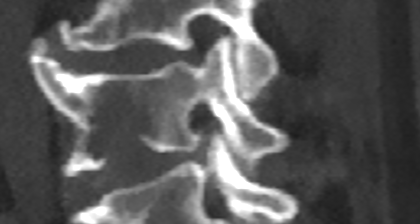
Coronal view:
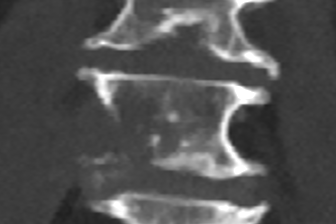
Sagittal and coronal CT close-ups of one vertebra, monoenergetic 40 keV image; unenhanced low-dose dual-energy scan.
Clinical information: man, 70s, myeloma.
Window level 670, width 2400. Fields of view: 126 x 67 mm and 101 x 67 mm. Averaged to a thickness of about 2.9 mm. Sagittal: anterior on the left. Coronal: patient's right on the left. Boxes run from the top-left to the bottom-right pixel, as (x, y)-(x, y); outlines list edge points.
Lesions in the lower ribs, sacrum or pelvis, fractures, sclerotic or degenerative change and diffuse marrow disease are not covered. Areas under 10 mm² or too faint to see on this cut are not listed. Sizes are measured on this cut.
Region: lumbar spine.
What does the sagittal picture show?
Focal osteolytic lesion, partly shown, at (119, 0)-(184, 29). 25 x 21 mm focal osteolytic lesion, outline (110, 81) (129, 81) (131, 94) (147, 99) (151, 128) (157, 132) (153, 136) (140, 134) (141, 144) (115, 159) (97, 158) (87, 151) (90, 132) (96, 127) (89, 117) (96, 109) (100, 90).
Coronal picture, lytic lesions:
Focal osteolytic lesion, partly shown, at (134, 0)-(168, 21). 35 x 24 mm focal osteolytic lesion, outline (123, 80) (130, 81) (142, 98) (157, 101) (159, 109) (154, 120) (178, 123) (183, 130) (199, 119) (192, 108) (196, 91) (215, 87) (211, 100) (217, 103) (220, 117) (217, 129) (210, 135) (201, 131) (183, 133) (177, 148) (167, 155) (160, 150) (160, 136) (156, 133) (146, 137) (146, 144) (152, 149) (149, 159) (131, 159) (119, 153) (114, 131) (118, 119) (114, 97).
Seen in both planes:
The lesion at (87, 81)-(157, 159) (sagittal) is the one at (114, 80)-(220, 160) (coronal): 21 mm front to back, 32 mm side to side, 24 mm tall.